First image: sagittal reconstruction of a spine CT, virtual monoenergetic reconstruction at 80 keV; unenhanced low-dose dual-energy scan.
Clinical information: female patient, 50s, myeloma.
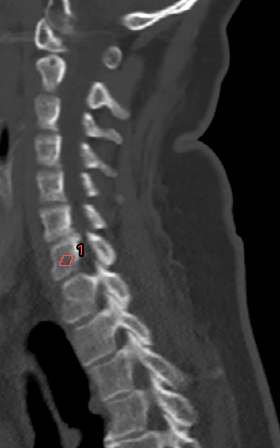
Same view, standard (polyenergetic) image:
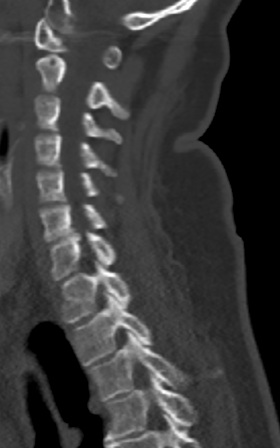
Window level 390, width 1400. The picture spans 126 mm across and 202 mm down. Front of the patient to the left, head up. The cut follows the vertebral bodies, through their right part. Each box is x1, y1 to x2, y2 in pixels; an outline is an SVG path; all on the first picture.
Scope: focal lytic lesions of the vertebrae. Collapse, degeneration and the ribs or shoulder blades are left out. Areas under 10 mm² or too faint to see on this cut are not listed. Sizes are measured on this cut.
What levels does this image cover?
Levels shown: C1 to T5.
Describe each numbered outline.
1. Osteolytic lesion, 6 mm, at x1=60 y1=256 x2=71 y2=264.